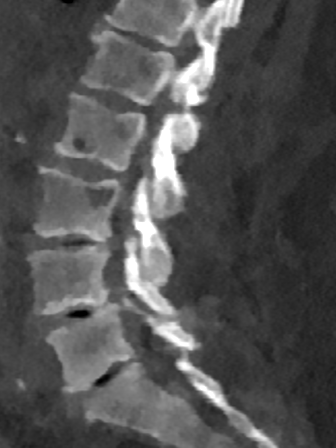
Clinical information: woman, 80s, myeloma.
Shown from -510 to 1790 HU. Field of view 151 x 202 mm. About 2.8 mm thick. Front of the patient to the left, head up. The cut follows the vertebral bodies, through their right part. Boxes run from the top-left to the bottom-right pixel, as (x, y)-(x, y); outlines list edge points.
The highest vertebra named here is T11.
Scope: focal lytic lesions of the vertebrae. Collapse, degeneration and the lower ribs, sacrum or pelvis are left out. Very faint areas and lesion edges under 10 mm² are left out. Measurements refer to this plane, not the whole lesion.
Spine CT, sagittal reformat, virtual monoenergetic reconstruction at 40 keV; unenhanced low-dose dual-energy scan.
The image shows T11 to L5.
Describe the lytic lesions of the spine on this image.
Focal lytic lesion, 6 by 5 mm, at (73, 138)-(84, 149). Focal lytic lesion, 13 by 8 mm, at (85, 188)-(113, 206).
In all, two focal lytic lesions on this image. Largest: 13 by 8 mm.